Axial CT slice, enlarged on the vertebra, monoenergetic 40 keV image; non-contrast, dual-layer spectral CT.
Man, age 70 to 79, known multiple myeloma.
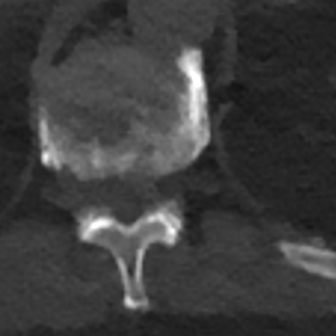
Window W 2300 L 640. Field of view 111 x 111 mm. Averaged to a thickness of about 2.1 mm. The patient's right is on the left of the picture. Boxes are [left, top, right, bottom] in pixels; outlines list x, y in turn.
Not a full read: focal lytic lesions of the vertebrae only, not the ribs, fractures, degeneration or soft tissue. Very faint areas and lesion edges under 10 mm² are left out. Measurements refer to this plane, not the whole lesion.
Region: thoracic spine.
The slice cuts parts of T11 and T12.
T11 lies at [40, 63, 209, 307].
Spine lesions on this image:
No focal lytic lesion is marked on this image.